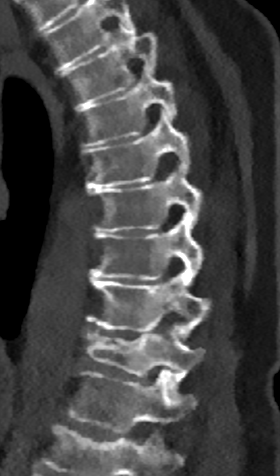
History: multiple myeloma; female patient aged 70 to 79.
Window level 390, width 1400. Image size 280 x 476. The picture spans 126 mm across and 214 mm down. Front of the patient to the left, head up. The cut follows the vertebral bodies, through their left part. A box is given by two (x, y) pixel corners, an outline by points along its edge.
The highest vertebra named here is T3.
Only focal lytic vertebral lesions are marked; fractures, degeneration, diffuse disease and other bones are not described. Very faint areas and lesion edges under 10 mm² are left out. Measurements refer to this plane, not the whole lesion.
Sagittal reconstruction of a spine CT, 40 keV virtual monoenergetic image; low-dose technique without contrast.
Vertebrae in view: T3 to L1.
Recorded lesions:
- 4 x 3 mm focal osteolytic lesion, at (115, 354)-(123, 360).